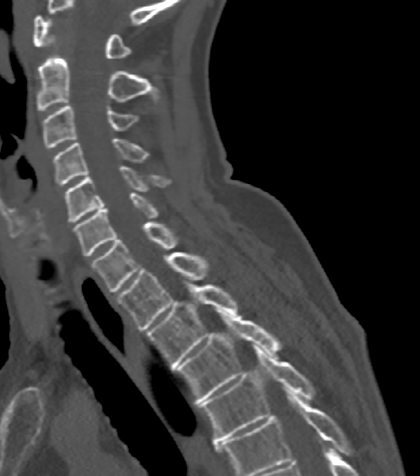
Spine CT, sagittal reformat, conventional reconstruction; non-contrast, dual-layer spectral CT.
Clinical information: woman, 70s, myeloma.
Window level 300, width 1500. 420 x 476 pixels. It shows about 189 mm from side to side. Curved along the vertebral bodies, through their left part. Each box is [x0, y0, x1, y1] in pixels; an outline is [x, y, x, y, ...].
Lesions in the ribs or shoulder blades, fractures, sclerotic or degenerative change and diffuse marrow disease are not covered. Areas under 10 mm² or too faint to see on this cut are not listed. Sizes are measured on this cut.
Vertebrae in view: C1 to T6.
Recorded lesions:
[{"label": "focal lytic lesion", "size": "4 x 3 mm", "location": "[57, 115, 64, 122]"},
{"label": "focal lytic lesion", "size": "5 x 4 mm", "location": "[82, 185, 92, 194]"},
{"label": "focal lytic lesion", "size": "11 x 3 mm", "location": "[126, 297, 142, 315]"},
{"label": "focal lytic lesion", "size": "8 x 3 mm", "location": "[166, 341, 179, 352]"},
{"label": "focal lytic lesion", "size": "9 x 4 mm", "location": "[177, 307, 192, 325]"}]